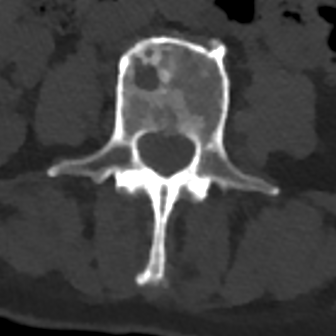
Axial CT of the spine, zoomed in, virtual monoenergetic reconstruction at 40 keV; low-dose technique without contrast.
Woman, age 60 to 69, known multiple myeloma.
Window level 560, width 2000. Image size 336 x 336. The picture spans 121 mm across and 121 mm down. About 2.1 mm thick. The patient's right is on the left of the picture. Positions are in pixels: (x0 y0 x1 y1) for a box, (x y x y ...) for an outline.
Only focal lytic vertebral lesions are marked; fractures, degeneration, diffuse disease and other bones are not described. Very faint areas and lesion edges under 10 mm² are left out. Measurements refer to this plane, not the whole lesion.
Lumbar spine.
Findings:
| Finding | Size | Location |
|---|---|---|
| focal lytic lesion | 7 x 6 mm | (113 148 129 164) |
| focal lytic lesion | 13 x 8 mm | (135 58 158 88) |